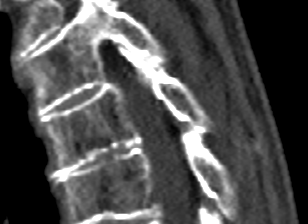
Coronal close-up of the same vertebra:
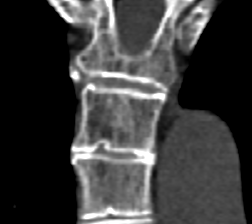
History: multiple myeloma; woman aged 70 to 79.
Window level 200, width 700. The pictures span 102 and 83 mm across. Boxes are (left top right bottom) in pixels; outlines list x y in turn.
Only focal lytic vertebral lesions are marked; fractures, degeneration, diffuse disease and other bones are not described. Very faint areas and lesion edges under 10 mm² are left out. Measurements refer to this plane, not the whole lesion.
Sagittal and coronal CT close-ups of one vertebra, conventional reconstruction; non-contrast, dual-layer spectral CT.
Thoracic spine.
The pictures are centered on T5. Also in view: T3, T4 and T6.
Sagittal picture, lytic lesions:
19 x 12 mm lytic lesion, outline (56 47 66 53 67 59 75 69 80 70 82 81 73 81 69 88 47 102 48 92 54 86 53 81 56 77 56 68 48 54).
12 x 5 mm lytic lesion, at (73 136 109 155).
12 x 5 mm lytic lesion, at (101 94 120 130).
13 x 7 mm lytic lesion, at (96 171 117 209).
13 x 5 mm lytic lesion, outline (126 169 135 171 135 180 142 182 142 203 140 205 138 195 133 190 133 183 123 179 123 172).
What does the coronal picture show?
9 x 5 mm lytic lesion, at (90 119 111 138).
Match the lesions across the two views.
Sagittal (73 136 109 155) matches coronal (90 119 111 138); AP 12 mm, transverse 7 mm, craniocaudal 6 mm.